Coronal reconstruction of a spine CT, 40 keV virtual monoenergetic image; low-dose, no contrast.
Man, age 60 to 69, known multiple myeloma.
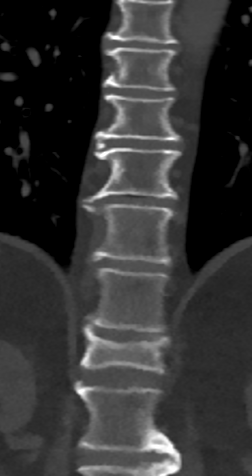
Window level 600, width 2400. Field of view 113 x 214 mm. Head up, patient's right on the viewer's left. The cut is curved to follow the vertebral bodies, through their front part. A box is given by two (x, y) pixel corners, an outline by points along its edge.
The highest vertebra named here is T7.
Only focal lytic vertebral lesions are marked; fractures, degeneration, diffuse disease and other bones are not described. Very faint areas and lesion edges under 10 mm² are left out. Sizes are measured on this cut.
Levels shown: T7 to L3.
Recorded lesions:
- 0.6 x 0.4 cm lytic lesion, at (147, 9)-(156, 18).
- 1.8 x 1.5 cm lytic lesion, at (124, 153)-(157, 187).
- 0.8 x 0.6 cm lytic lesion, at (143, 233)-(156, 247).